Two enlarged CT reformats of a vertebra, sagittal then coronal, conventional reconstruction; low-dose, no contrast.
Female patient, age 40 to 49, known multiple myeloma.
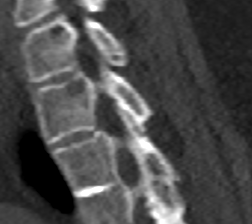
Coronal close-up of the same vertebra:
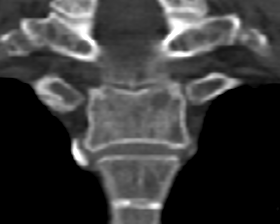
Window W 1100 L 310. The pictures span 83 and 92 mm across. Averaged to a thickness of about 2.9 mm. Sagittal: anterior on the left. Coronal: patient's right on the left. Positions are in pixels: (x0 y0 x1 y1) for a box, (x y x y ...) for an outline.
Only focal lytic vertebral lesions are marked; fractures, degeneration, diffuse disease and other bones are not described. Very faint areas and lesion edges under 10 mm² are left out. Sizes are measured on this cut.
Cervical and thoracic spine.
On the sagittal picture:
- Osteolytic lesion, 4 x 3 mm, at (50 24 62 36).
- Osteolytic lesion, 6 x 5 mm, at (67 81 84 96).
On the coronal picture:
Osteolytic lesion, 7 x 5 mm, at (150 91 167 109).
Osteolytic lesion, 6 x 3 mm, at (171 122 181 139).
Osteolytic lesion, 6 x 4 mm, at (144 173 156 190).
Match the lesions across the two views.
Sagittal (67 81 84 96) matches coronal (150 91 167 109); AP 6 mm, transverse 6 mm, craniocaudal 6 mm.